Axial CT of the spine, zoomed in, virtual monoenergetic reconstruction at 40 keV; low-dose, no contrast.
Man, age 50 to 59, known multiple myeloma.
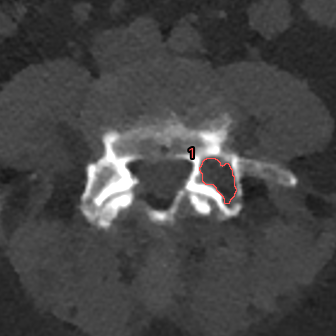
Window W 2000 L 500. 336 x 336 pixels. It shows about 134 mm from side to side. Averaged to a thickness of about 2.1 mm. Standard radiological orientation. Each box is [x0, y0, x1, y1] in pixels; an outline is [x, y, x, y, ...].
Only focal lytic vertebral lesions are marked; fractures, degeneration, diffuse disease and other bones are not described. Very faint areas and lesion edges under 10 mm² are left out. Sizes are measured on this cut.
Region: lumbar spine.
Vertebra: [81, 123, 297, 219].
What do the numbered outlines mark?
1. 1.9 x 1.2 cm focal osteolytic lesion, outline [207, 159, 216, 160, 222, 167, 227, 164, 231, 170, 235, 190, 228, 202, 225, 202, 224, 196, 213, 183, 206, 183, 203, 180, 203, 173, 200, 168].